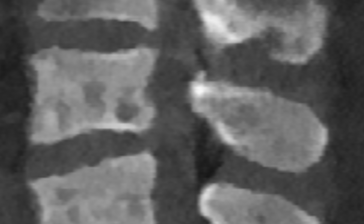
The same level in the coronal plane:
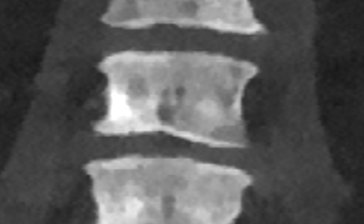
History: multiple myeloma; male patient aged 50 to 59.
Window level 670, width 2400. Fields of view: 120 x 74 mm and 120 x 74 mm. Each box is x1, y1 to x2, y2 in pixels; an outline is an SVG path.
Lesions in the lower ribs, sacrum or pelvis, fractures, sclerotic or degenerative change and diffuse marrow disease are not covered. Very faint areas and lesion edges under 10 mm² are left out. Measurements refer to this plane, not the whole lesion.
Sagittal and coronal CT close-ups of one vertebra, monoenergetic 40 keV image; low-dose technique without contrast.
Lumbar spine.
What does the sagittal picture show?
[{"label": "focal osteolytic lesion", "size": "7 x 6 mm", "location": "x1=118 y1=102 x2=137 y2=122"}]
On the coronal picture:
[{"label": "focal osteolytic lesion", "size": "6 x 5 mm", "location": "x1=158 y1=106 x2=173 y2=121"}]
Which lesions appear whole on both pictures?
Sagittal x1=118 y1=102 x2=137 y2=122 matches coronal x1=158 y1=106 x2=173 y2=121; AP 6 mm, transverse 5 mm, craniocaudal 7 mm.